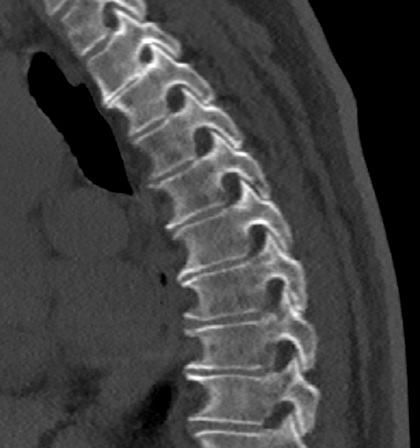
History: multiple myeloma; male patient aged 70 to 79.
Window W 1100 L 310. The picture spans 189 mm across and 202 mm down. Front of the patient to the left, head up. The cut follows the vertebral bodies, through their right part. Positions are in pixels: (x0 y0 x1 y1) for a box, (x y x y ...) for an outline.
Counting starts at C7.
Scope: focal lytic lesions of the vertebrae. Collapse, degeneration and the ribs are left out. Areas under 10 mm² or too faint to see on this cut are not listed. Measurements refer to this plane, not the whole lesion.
Spine CT, sagittal reformat, monoenergetic 80 keV image; low-dose technique without contrast.
Levels shown: C7 to T10.
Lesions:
7 by 7 mm osteolytic lesion, at (148 134 163 148). Osteolytic lesion, 7 by 6 mm, at (195 195 209 207). Osteolytic lesion, 5 by 4 mm, at (238 295 247 304). 5 by 3 mm osteolytic lesion, at (265 344 274 351).
In all, four osteolytic lesions on this image.